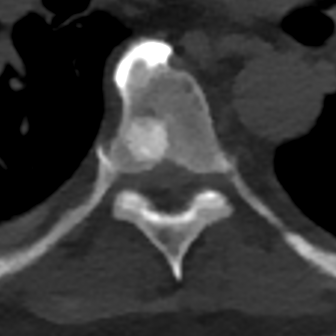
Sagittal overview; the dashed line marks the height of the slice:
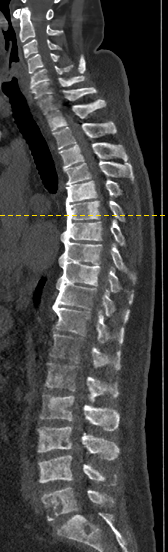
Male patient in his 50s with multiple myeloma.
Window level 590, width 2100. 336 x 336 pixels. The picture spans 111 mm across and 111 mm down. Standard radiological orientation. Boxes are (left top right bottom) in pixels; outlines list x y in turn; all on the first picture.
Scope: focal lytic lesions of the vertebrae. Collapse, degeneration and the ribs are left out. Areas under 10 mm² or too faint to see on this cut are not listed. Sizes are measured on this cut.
Top picture: axial CT slice, enlarged on the vertebra, 40 keV virtual monoenergetic image; low-dose technique without contrast.
Levels in the slice: T6 and T7.
T6 lies at (111 43 231 276).
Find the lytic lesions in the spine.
Lytic lesion, 8 x 5 mm, at (132 102 154 116).